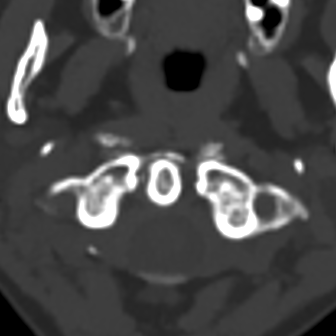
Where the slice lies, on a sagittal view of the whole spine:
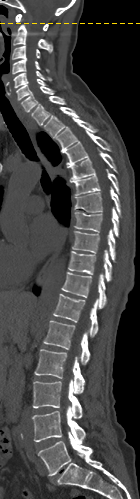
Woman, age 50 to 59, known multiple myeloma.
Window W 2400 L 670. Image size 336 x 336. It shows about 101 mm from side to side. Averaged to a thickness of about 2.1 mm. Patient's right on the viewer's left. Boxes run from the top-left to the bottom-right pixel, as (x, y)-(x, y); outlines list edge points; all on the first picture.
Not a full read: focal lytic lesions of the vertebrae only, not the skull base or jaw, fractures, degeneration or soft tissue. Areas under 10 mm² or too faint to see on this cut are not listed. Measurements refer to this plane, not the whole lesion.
Top picture: transverse CT image centered on the spine, monoenergetic 40 keV image; low-dose, no contrast.
The slice cuts parts of C1 and C2.
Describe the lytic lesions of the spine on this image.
No lytic lesion was outlined on this cut.